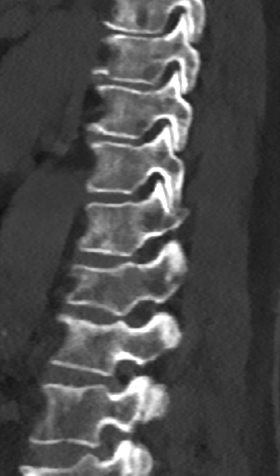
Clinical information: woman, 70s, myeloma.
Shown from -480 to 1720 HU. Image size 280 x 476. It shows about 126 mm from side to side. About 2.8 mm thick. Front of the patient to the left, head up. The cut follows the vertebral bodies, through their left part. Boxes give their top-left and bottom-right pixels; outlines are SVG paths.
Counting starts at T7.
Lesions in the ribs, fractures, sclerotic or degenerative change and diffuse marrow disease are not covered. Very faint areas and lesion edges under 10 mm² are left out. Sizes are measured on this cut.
Sagittal reconstruction of a spine CT, monoenergetic 40 keV image; unenhanced low-dose dual-energy scan.
Vertebrae in view: T7 to L3.
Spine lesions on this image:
| Label | Size on this cut | Position |
|---|---|---|
| osteolytic lesion | 9 x 5 mm | x1=136 y1=7 x2=146 y2=26 |
| osteolytic lesion | 5 x 3 mm | x1=136 y1=121 x2=146 y2=127 |
| osteolytic lesion | 14 x 7 mm | x1=143 y1=212 x2=174 y2=227 |
| osteolytic lesion | 12 x 9 mm | x1=143 y1=274 x2=166 y2=293 |